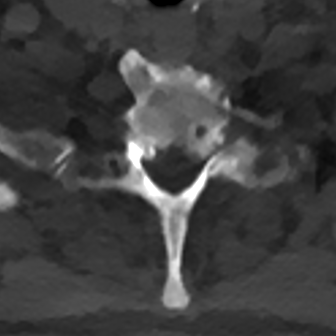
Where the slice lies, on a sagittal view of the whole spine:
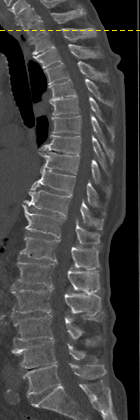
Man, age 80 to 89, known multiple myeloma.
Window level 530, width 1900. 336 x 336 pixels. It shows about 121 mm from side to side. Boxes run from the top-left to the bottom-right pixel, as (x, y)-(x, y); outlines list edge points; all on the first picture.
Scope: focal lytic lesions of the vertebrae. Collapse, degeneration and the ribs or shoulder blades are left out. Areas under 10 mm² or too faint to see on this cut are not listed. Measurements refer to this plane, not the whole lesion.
First image: transverse CT image centered on the spine, 40 keV virtual monoenergetic image; unenhanced low-dose dual-energy scan.
The slice cuts parts of C7 and T1.
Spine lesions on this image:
| Finding | Size | Location |
|---|---|---|
| focal osteolytic lesion | 8 by 5 mm | (79, 163)-(100, 176) |
| focal osteolytic lesion | 6 by 3 mm | (109, 161)-(119, 175) |